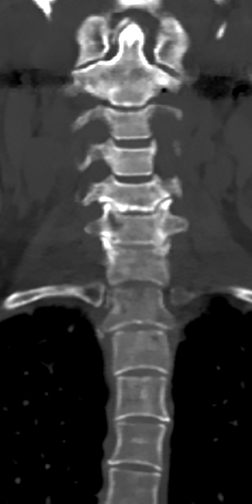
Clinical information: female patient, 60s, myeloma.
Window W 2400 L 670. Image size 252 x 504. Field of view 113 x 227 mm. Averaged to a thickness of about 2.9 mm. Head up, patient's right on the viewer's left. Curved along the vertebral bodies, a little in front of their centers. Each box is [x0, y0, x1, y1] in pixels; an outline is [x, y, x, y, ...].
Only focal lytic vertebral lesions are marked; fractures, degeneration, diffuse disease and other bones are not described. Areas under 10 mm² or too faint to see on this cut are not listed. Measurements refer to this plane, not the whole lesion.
Coronal reconstruction of a spine CT, 40 keV virtual monoenergetic image; low-dose technique without contrast.
Vertebrae in view: C1 to T5.
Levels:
C1: [76, 15, 186, 70]; C2: [69, 25, 179, 105]; C3: [74, 105, 181, 140]; C4: [80, 142, 155, 175]; C5: [82, 175, 180, 210]; C6: [85, 199, 188, 245]; C7: [102, 240, 168, 285]; T1: [104, 288, 173, 330]; T2: [113, 331, 170, 373]; T3: [115, 376, 168, 420]; T4: [109, 422, 164, 469]; T5: [106, 469, 160, 503]
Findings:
8 x 5 mm lytic lesion, at [108, 214, 122, 230].